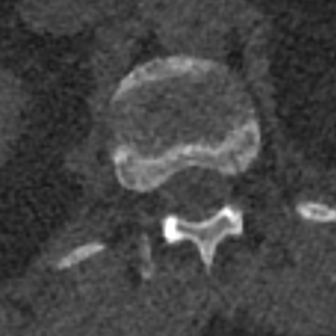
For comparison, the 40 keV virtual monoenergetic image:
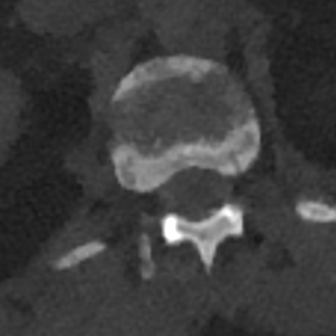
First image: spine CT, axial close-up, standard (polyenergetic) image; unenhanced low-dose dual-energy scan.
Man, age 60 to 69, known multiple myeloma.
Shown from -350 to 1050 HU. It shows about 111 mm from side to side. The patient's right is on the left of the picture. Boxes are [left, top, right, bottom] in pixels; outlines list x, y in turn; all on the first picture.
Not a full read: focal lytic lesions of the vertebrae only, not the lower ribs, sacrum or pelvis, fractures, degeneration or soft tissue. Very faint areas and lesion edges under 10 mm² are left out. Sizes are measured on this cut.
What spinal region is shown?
Region: thoracic and lumbar spine.
The slice cuts parts of T12 and L1.
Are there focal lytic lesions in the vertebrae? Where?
No focal lytic lesion is marked on this image.